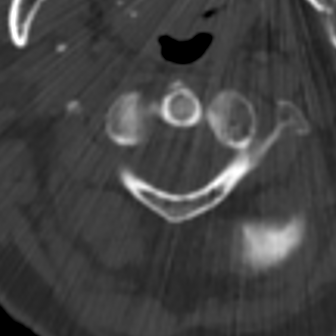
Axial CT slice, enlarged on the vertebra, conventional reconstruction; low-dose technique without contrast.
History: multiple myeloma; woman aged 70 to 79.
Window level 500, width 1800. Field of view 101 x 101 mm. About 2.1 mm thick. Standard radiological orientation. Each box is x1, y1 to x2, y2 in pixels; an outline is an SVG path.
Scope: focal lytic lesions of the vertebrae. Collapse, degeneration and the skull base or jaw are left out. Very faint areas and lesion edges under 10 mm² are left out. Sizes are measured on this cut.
The slice cuts parts of C1 and C2.
Vertebra: x1=65 y1=92 x2=307 y2=222.
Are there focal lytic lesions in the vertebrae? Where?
No lytic lesion was outlined on this cut.